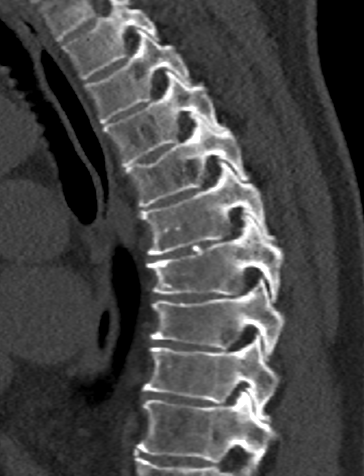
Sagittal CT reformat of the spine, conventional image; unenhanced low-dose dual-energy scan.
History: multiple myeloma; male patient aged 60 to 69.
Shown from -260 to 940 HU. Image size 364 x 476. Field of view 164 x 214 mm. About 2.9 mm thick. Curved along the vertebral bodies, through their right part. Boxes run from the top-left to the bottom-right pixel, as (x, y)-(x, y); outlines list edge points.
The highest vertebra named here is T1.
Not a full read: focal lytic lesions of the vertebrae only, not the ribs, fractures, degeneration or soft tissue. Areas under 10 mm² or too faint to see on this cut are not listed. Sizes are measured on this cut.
Vertebrae in view: T1 to T11.
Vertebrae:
T1: (40, 0)-(129, 40); T2: (63, 0)-(157, 79); T3: (85, 30)-(190, 122); T4: (104, 72)-(223, 166); T5: (126, 116)-(248, 206); T6: (141, 163)-(273, 254); T7: (148, 216)-(281, 300); T8: (151, 280)-(284, 355); T9: (144, 336)-(278, 419); T10: (137, 391)-(274, 469); T11: (135, 457)-(247, 475)
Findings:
- 7 x 4 mm lytic lesion, at (135, 64)-(144, 78).
- 11 x 5 mm lytic lesion, in 2 parts (size of the first), (128, 123)-(138, 146) and (141, 124)-(153, 141).
- 11 x 6 mm lytic lesion, at (148, 168)-(166, 189).
- 13 x 10 mm lytic lesion, outline (189, 160) (195, 161) (197, 173) (192, 180) (188, 179) (185, 175) (178, 184) (174, 180) (173, 175) (180, 174) (180, 169) (176, 164) (179, 164) (182, 170) (185, 171) (187, 169) (185, 164).
- 8 x 3 mm lytic lesion, at (161, 363)-(167, 380).